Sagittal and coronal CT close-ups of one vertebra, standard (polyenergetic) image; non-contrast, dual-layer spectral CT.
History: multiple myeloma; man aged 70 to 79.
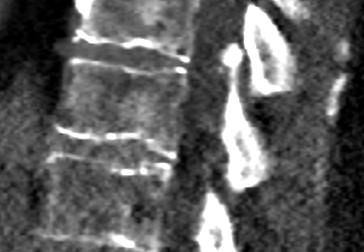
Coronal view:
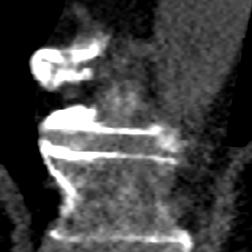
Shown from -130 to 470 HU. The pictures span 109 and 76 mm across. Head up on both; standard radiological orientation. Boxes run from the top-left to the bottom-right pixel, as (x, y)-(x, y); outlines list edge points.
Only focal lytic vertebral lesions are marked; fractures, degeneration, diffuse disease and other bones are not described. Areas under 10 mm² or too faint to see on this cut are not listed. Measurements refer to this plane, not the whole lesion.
Region: thoracic spine.
Centered on T11. Neighbors in view: T9, T10 and T12.
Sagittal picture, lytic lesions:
7 by 5 mm lytic lesion, at (54, 109)-(71, 126).
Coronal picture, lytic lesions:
Lytic lesion, 7 by 5 mm, at (132, 110)-(153, 127).
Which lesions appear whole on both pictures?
The lesion at (54, 109)-(71, 126) (sagittal) is the one at (132, 110)-(153, 127) (coronal): 5 mm front to back, 6 mm side to side, 5 mm tall.